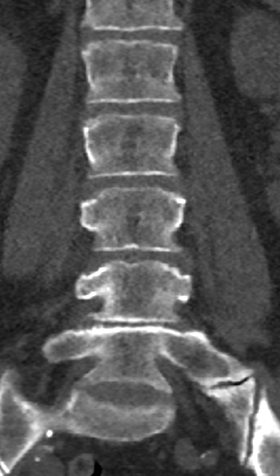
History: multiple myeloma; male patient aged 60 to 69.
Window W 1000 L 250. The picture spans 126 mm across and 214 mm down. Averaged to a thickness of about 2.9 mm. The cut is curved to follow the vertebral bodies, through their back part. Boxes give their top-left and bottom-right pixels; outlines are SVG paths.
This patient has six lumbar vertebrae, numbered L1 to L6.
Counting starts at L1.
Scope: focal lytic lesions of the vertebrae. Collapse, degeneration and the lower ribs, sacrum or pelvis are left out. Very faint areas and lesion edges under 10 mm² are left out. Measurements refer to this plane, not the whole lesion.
Spine CT, coronal reformat, conventional reconstruction; unenhanced low-dose dual-energy scan.
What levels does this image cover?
The image shows L1 to L6.
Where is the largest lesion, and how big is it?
No lytic lesion was outlined on this cut.